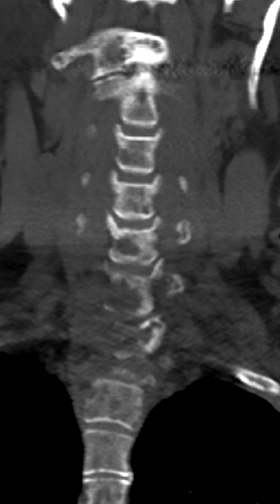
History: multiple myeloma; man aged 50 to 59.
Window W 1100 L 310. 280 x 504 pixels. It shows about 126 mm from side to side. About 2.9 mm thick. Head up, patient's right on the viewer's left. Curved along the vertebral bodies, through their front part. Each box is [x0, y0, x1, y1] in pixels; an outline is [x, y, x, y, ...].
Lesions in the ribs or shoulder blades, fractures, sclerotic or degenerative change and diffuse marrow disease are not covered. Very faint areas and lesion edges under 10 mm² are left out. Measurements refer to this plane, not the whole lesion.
Coronal reconstruction of a spine CT, standard (polyenergetic) image; low-dose, no contrast.
Levels shown: C1 to T4.
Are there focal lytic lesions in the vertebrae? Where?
6 by 4 mm lytic lesion, at [136, 91, 148, 99]. Lytic lesion, 9 by 5 mm, at [121, 240, 137, 252]. Lytic lesion, 66 by 44 mm, seen as 2 separate areas, of which the first was measured, outline [122, 280, 141, 298, 139, 306, 130, 315, 148, 317, 134, 327, 126, 325, 124, 328, 130, 331, 149, 328, 150, 334, 147, 340, 132, 342, 113, 354, 119, 360, 135, 356, 140, 362, 152, 362, 155, 369, 136, 383, 128, 383, 120, 379, 128, 375, 135, 380, 135, 373, 110, 365, 110, 371, 94, 378, 91, 384, 94, 396, 84, 401, 89, 411, 98, 413, 89, 415, 84, 411, 78, 418, 71, 410, 71, 388, 58, 375, 58, 367, 67, 358, 59, 337, 67, 324, 77, 317, 78, 311, 88, 306, 91, 295, 108, 290] and outline [142, 383, 146, 385, 146, 389, 152, 389, 154, 391, 156, 404, 148, 414, 148, 417, 144, 420, 142, 426, 134, 427, 132, 425, 140, 419, 143, 412, 141, 405, 144, 390, 139, 386]. Lytic lesion, partly visible, at [95, 487, 111, 503].
Total: four lytic lesions.